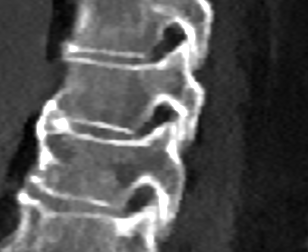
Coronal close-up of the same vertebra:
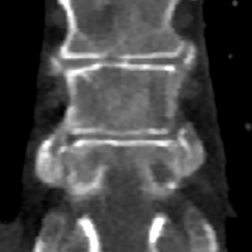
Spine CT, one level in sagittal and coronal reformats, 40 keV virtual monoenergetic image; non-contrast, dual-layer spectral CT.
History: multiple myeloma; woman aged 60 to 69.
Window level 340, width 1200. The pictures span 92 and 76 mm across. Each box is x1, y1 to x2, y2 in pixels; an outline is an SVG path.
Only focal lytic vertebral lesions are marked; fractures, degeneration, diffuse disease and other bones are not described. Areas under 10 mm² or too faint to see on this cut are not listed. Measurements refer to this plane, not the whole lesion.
Region: thoracic spine.
The pictures are centered on T9. Also in view: T8, T10 and T11.
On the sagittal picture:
Lytic lesion, 1.2 x 0.7 cm, outline M132 79L136 80L149 98L141 112L132 119H127L125 96Z. Lytic lesion, 0.9 x 0.4 cm, outline M54 136L63 148H69L75 153L68 162H64L50 147L49 143Z. 0.9 x 0.8 cm lytic lesion, outline M117 162L140 166L133 181L126 187L119 186L116 174L110 168L111 164Z.
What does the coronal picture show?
Lytic lesion, 1.3 x 0.9 cm, outline M82 4L93 10H100L107 4L116 5L112 29L100 33L83 31L80 28Z. 1.3 x 0.5 cm lytic lesion, outline M159 81L162 82L166 121L156 117L149 99L147 85Z. Lytic lesion, 0.7 x 0.5 cm, outline M155 164H161L169 170L170 179L164 183L157 182L150 169Z.
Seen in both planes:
Sagittal x1=125 y1=79 x2=149 y2=119 matches coronal x1=147 y1=81 x2=167 y2=121; AP 7 mm, transverse 6 mm, craniocaudal 12 mm.
The lesion at x1=110 y1=162 x2=140 y2=187 (sagittal) is the one at x1=150 y1=164 x2=170 y2=183 (coronal): 9 mm front to back, 6 mm side to side, 8 mm tall.